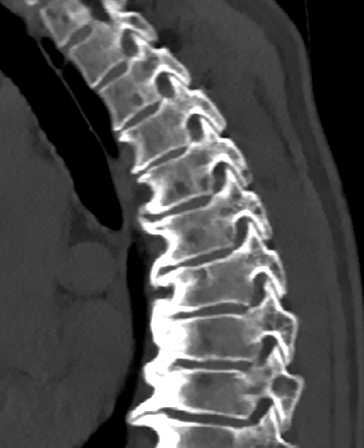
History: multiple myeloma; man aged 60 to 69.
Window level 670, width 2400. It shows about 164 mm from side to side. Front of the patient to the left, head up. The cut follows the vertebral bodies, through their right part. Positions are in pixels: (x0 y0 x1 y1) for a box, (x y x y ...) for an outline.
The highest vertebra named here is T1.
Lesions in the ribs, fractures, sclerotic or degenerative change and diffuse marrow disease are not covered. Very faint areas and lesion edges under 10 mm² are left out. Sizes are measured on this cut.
Spine CT, sagittal reformat, virtual monoenergetic reconstruction at 40 keV; non-contrast, dual-layer spectral CT.
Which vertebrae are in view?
Vertebrae in view: T1 to T10.
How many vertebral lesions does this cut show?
Five lytic lesions.
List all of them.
0.5 x 0.4 cm lytic lesion, at (131 94 141 104).
0.7 x 0.5 cm lytic lesion, at (174 181 187 194).
0.6 x 0.3 cm lytic lesion, at (200 178 206 189).
0.8 x 0.6 cm lytic lesion, at (186 229 203 242).
0.5 x 0.4 cm lytic lesion, at (199 375 210 385).